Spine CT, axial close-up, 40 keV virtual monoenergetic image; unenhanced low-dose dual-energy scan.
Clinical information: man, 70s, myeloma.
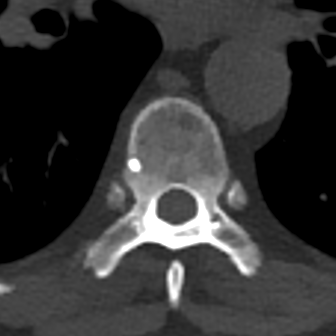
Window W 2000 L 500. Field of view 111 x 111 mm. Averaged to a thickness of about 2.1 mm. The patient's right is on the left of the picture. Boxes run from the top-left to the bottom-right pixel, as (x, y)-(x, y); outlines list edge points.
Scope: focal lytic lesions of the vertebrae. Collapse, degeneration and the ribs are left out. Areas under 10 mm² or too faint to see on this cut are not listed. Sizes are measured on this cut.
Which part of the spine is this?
Thoracic spine.
The vertebra's cross-section is at (89, 98)-(257, 276).
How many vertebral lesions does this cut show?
One lytic lesion.
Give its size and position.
Lytic lesion, 6 by 5 mm, at (178, 113)-(192, 129).